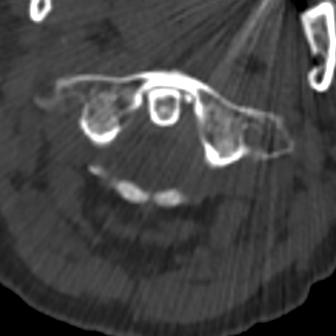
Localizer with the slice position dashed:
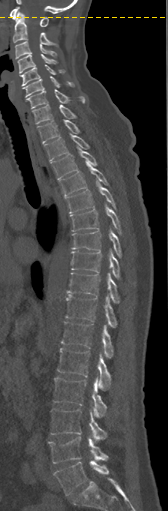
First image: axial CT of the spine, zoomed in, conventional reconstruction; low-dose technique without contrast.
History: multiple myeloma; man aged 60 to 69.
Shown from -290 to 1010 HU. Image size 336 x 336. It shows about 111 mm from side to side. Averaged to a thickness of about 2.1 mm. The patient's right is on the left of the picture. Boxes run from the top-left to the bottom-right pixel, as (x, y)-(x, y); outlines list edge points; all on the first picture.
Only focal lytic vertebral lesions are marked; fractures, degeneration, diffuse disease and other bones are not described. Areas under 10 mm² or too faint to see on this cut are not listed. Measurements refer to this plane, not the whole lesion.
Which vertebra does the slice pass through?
The slice cuts parts of C1 and C2.
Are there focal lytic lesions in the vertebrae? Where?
No lytic lesion was outlined on this cut.